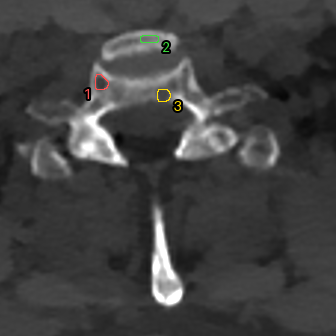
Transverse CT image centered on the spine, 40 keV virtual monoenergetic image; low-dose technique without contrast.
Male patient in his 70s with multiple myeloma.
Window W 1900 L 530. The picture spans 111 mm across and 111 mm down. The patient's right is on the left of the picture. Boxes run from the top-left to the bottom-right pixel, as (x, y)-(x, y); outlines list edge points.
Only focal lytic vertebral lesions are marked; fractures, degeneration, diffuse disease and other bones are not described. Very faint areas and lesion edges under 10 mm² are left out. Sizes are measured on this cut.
Cervical and thoracic spine.
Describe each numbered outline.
1. Focal osteolytic lesion, 5 mm, at (96, 75)-(107, 88).
2. Focal osteolytic lesion, 6 mm, at (141, 36)-(157, 41).
3. Focal osteolytic lesion, 4 mm, at (158, 90)-(169, 100).